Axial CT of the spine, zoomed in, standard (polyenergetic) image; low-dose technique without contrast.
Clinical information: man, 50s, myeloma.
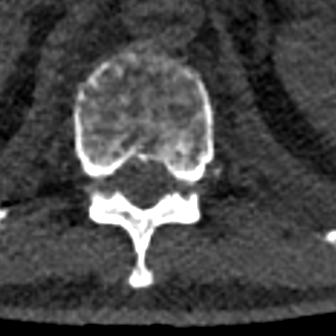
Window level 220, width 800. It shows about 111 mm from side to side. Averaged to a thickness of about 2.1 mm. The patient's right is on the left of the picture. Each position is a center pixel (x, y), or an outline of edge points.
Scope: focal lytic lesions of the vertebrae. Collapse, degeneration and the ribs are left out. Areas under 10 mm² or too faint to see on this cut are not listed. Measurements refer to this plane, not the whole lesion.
Region: thoracic spine.
Findings:
| Finding | Size | Location |
|---|---|---|
| osteolytic lesion | 26 x 13 mm | seen as 6 separate areas, of which the first was measured, outline (126, 68) (142, 68) (149, 74) (160, 74) (161, 90) (159, 92) (149, 85) (145, 87) (134, 85) (125, 93) (120, 93) (107, 102) (106, 106) (115, 114) (113, 119) (109, 119) (102, 113) (104, 98) (89, 96) (85, 92) (99, 91) (108, 77) (121, 77), center (185, 107), center (135, 134), center (134, 107), center (106, 134) and center (151, 144) |